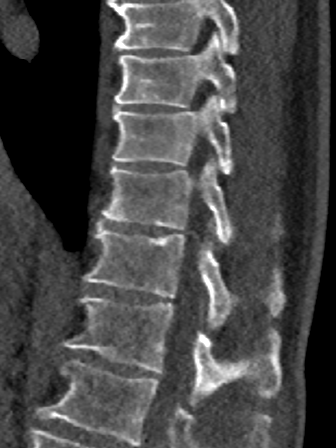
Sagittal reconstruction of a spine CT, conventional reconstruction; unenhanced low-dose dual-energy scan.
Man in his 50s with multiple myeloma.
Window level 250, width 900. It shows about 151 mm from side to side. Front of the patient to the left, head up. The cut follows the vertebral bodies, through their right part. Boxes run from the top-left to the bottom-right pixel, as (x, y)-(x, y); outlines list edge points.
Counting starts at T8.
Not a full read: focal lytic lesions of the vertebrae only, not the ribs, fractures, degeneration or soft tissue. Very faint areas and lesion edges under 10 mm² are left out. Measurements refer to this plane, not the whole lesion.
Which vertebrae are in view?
The image shows T8 to L3.
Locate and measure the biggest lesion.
Lytic lesion, 0.8 x 0.4 cm, at (161, 179)-(170, 194).
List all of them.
Lytic lesion, 0.5 x 0.3 cm, at (154, 64)-(163, 70).
Lytic lesion, 0.4 x 0.4 cm, at (145, 121)-(153, 129).
Lytic lesion, 0.8 x 0.4 cm, at (161, 179)-(170, 194).